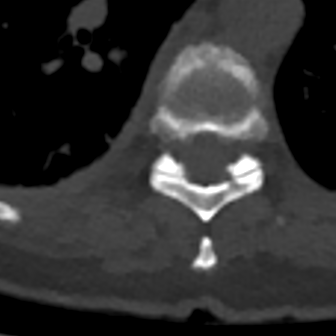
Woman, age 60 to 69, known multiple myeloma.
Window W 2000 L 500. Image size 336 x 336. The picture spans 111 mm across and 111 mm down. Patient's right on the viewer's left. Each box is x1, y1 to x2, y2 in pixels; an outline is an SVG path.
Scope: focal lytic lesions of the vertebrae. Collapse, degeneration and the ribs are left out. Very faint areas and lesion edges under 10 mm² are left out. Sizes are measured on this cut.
Axial CT slice, enlarged on the vertebra, monoenergetic 40 keV image; low-dose technique without contrast.
Thoracic spine.
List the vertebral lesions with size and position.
No focal lytic lesion is marked on this image.